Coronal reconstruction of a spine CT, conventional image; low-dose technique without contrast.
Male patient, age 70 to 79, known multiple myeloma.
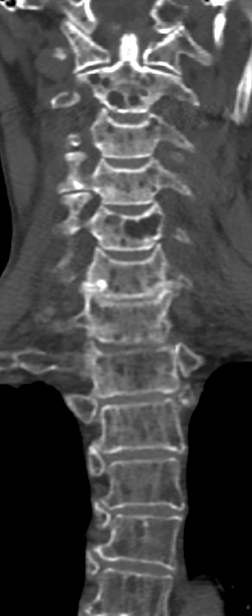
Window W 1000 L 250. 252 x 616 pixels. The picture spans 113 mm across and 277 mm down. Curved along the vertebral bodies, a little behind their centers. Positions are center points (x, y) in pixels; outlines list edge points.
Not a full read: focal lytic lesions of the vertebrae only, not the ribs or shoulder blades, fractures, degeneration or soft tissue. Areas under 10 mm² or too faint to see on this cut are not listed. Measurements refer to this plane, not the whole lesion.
The image shows C1 to T5.
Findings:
9 x 6 mm focal osteolytic lesion, in 4 parts (size of the first), center (117, 99), center (137, 96), center (98, 80) and center (145, 83). 7 x 4 mm focal osteolytic lesion, at center (151, 124). 6 x 4 mm focal osteolytic lesion, at center (151, 171). Focal osteolytic lesion, 4 x 3 mm, at center (108, 220). 17 x 10 mm focal osteolytic lesion, at center (142, 226). Focal osteolytic lesion, 13 x 6 mm, at center (101, 310). Focal osteolytic lesion, 9 x 4 mm, in 2 parts (size of the first), center (138, 365) and center (120, 369). 7 x 3 mm focal osteolytic lesion, at center (139, 427). Focal osteolytic lesion, 7 x 5 mm, at center (173, 437). Focal osteolytic lesion, 5 x 3 mm, at center (124, 490). Focal osteolytic lesion, 20 x 9 mm, at center (169, 484). Focal osteolytic lesion, 8 x 7 mm, in 2 parts (size of the first), center (120, 546) and center (139, 528). Focal osteolytic lesion, 5 x 4 mm, at center (97, 607). Partly shown focal osteolytic lesion, in 2 parts, center (155, 599) and center (134, 585).
In all, 14 focal osteolytic lesions on this image.